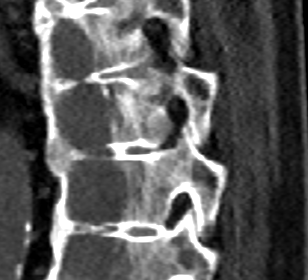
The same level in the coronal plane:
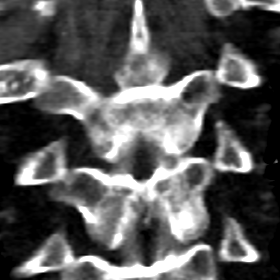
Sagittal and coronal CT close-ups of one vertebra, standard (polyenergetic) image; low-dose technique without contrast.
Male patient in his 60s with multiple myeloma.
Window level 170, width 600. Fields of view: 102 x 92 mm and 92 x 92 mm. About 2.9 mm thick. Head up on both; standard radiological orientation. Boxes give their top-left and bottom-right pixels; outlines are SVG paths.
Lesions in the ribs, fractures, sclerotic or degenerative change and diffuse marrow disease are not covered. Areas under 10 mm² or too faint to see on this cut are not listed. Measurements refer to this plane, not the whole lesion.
Thoracic spine.
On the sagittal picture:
Partly shown lytic lesion, at x1=157 y1=0 x2=179 y2=12. 45 by 21 mm lytic lesion, outline M62 18L70 19L93 43V70L85 82L99 86L101 95L113 99L117 107V118L108 124V142L102 147L74 146L56 125V106L79 84L59 75L50 54V38Z; mean about 30 HU. 7 by 4 mm lytic lesion, at x1=189 y1=78 x2=206 y2=95. 24 by 19 mm lytic lesion, outline M90 158L109 160L126 174V205L120 209L119 219L97 225L71 218L68 209L71 172L77 161Z; mean about 20 HU. Partly shown lytic lesion, at x1=62 y1=234 x2=114 y2=279; mean about 30 HU. Lytic lesion, 7 by 5 mm, at x1=177 y1=249 x2=193 y2=268.
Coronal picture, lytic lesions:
9 by 4 mm lytic lesion, at x1=183 y1=81 x2=206 y2=100.
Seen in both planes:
Sagittal x1=189 y1=78 x2=206 y2=95 matches coronal x1=183 y1=81 x2=206 y2=100; AP 6 mm, transverse 8 mm, craniocaudal 6 mm.